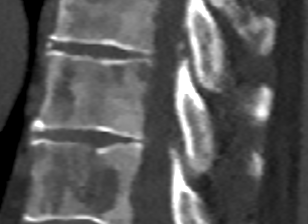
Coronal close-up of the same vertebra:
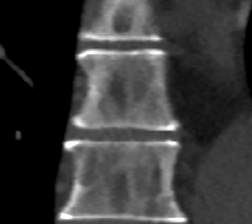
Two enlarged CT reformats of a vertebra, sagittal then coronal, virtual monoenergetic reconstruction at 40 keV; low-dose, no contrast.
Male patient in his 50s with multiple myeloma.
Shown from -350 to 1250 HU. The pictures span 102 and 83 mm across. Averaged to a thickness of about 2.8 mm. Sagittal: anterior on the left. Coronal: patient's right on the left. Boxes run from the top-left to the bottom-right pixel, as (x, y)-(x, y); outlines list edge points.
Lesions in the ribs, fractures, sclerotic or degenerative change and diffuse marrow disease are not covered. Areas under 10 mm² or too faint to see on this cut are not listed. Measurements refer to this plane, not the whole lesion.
The pictures show the thoracic spine.
The pictures are centered on T10. Also in view: T8, T9 and T11.
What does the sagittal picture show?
Lytic lesion, 1.9 x 0.8 cm, at (52, 63)-(75, 121).
Lytic lesion, 0.6 x 0.4 cm, at (111, 66)-(123, 81).
Lytic lesion, 0.6 x 0.2 cm, at (138, 63)-(145, 79).
Lytic lesion, 1.7 x 1.4 cm, at (68, 167)-(117, 213).
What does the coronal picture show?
- Lytic lesion, 0.6 x 0.4 cm, at (114, 15)-(127, 31).
- Lytic lesion, 1.6 x 0.6 cm, at (106, 71)-(125, 119).
- Lytic lesion, 1.3 x 0.5 cm, seen as 2 separate areas, of which the first was measured, (112, 173)-(127, 211) and (84, 152)-(94, 184).
- Lytic lesion, 1.9 x 0.5 cm, outline (157, 159) (161, 190) (153, 197) (155, 213) (146, 215) (145, 203) (151, 197) (145, 187) (151, 183) (151, 173).
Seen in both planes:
Sagittal (52, 63)-(75, 121) matches coronal (106, 71)-(125, 119); AP 8 mm, transverse 6 mm, craniocaudal 19 mm.